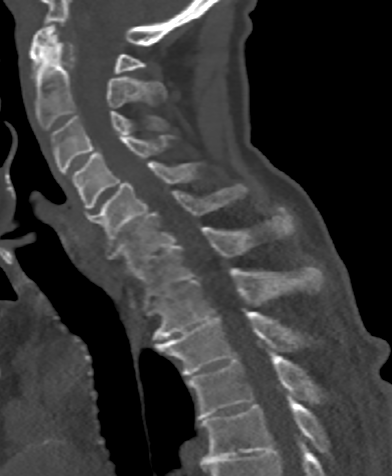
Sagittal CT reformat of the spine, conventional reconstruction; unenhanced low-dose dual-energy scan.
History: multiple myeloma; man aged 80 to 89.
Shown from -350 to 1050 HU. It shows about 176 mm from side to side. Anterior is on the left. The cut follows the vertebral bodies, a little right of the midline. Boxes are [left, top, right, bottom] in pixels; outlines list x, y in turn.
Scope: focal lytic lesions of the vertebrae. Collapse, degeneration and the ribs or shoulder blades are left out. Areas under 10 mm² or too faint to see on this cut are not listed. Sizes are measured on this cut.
The image shows C1 to T5.
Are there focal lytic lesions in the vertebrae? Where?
0.9 x 0.4 cm focal osteolytic lesion, at [231, 437, 249, 447].
In all, one focal osteolytic lesion on this image.